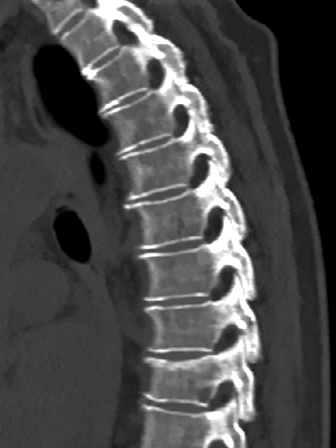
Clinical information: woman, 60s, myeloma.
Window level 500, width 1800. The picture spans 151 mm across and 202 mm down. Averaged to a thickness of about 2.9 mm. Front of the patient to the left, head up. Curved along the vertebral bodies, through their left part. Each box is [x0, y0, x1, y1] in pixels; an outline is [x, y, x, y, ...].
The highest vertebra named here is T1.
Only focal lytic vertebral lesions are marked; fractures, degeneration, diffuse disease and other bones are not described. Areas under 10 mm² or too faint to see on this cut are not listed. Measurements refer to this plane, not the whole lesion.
Sagittal reconstruction of a spine CT, virtual monoenergetic reconstruction at 40 keV; low-dose, no contrast.
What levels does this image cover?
The image shows T1 to T10.
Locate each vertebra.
T1: [33, 0, 81, 32]; T2: [60, 0, 153, 72]; T3: [86, 25, 185, 107]; T4: [110, 65, 211, 150]; T5: [123, 113, 229, 198]; T6: [126, 161, 246, 249]; T7: [140, 217, 255, 299]; T8: [147, 277, 261, 361]; T9: [145, 337, 254, 419]; T10: [140, 400, 246, 447]
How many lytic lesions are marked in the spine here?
Two focal osteolytic lesions.
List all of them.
Focal osteolytic lesion, 12 x 8 mm, outline [140, 121, 150, 124, 150, 134, 148, 137, 132, 143, 130, 141, 130, 134].
Focal osteolytic lesion, 7 x 5 mm, at [198, 388, 209, 401].